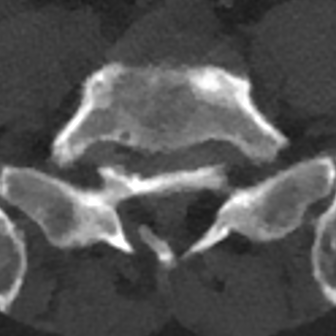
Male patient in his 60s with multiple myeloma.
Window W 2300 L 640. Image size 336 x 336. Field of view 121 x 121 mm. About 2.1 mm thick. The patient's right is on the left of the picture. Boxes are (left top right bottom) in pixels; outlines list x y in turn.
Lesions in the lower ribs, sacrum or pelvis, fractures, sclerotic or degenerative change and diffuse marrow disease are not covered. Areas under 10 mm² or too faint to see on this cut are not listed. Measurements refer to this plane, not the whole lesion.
Transverse CT image centered on the spine, virtual monoenergetic reconstruction at 40 keV; low-dose, no contrast.
Region: lumbar spine.
Vertebra: (51 64 286 164).
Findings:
No lytic lesion was outlined on this cut.